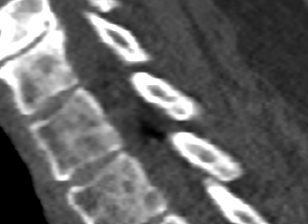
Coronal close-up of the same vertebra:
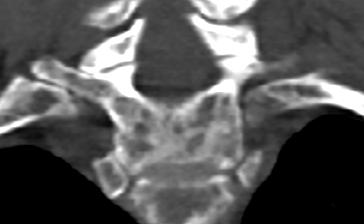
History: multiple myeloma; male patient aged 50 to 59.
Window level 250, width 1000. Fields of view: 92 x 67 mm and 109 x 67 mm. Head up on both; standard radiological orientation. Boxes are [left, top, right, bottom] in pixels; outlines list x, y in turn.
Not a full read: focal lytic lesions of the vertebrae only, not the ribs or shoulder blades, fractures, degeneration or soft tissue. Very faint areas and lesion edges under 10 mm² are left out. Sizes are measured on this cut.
Two enlarged CT reformats of a vertebra, sagittal then coronal, conventional image; low-dose, no contrast.
Region: cervical and thoracic spine.
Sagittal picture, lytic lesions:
| Label | Size on this cut | Position |
|---|---|---|
| focal osteolytic lesion | 6 x 3 mm | [24, 83, 35, 101] |
| focal osteolytic lesion | 9 x 4 mm | outline [46, 125, 51, 125, 55, 139, 61, 146, 58, 153, 50, 149, 40, 134, 40, 130] |
| focal osteolytic lesion | 8 x 4 mm | [77, 137, 102, 150] |
| focal osteolytic lesion | 7 x 6 mm | [78, 187, 99, 210] |
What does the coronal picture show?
| Label | Size on this cut | Position |
|---|---|---|
| focal osteolytic lesion | 7 x 4 mm | [128, 141, 151, 154] |
| focal osteolytic lesion | 7 x 4 mm | [186, 133, 203, 151] |
| focal osteolytic lesion | 10 x 4 mm | seen as 2 separate areas, of which the first was measured, [194, 96, 213, 126] and [220, 141, 236, 156] |
| focal osteolytic lesion | partly visible | [157, 185, 219, 223] |
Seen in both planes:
The lesion at [77, 137, 102, 150] (sagittal) is the one at [186, 133, 203, 151] (coronal): 8 mm front to back, 5 mm side to side, 6 mm tall.